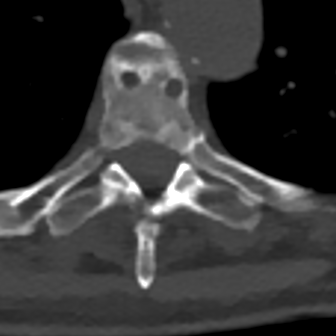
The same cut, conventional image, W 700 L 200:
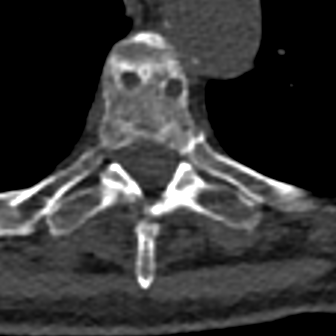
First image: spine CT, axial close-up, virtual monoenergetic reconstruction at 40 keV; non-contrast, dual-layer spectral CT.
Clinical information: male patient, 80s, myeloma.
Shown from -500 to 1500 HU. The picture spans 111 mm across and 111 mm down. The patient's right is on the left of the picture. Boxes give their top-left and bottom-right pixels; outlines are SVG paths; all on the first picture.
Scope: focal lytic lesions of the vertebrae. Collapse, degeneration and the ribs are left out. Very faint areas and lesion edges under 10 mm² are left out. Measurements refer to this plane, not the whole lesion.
Thoracic spine.
Findings:
Focal osteolytic lesion, 6 mm, at x1=121 y1=72 x2=137 y2=86.
Focal osteolytic lesion, 7 mm, at x1=165 y1=78 x2=182 y2=98.